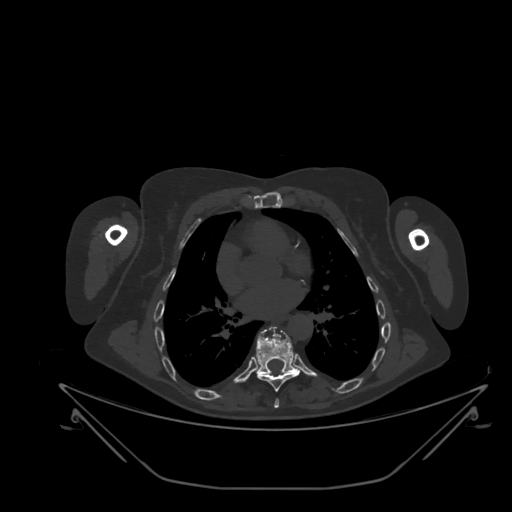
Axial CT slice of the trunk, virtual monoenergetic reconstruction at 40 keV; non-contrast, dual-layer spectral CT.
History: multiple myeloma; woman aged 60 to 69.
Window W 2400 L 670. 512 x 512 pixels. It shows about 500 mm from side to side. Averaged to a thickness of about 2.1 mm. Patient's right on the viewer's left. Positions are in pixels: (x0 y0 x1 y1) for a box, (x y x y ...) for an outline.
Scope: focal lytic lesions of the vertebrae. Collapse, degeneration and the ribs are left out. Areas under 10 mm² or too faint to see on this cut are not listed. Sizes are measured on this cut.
Region: thoracic spine.
Levels in the slice: T8, T9 and T10.
T10 lies at (256 327 297 374).
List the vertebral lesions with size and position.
| Label | Size on this cut | Position |
|---|---|---|
| lytic lesion | 10 x 8 mm | seen as 2 separate areas, of which the first was measured, (264 330 272 337) and (276 329 285 339) |